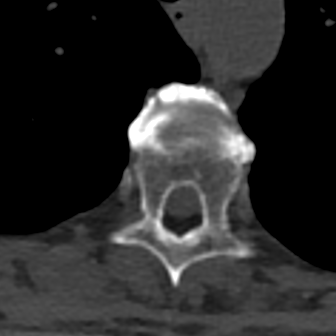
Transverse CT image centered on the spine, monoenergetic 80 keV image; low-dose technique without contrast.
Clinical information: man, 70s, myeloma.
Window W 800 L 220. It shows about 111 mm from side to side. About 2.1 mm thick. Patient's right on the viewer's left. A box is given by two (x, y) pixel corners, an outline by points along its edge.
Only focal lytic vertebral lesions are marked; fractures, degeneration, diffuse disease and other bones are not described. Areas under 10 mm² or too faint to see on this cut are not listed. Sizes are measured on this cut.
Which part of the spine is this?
The slice lies in the thoracic spine.
Vertebra: (111, 110)-(250, 281).
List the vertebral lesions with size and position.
No focal lytic lesion is marked on this image.